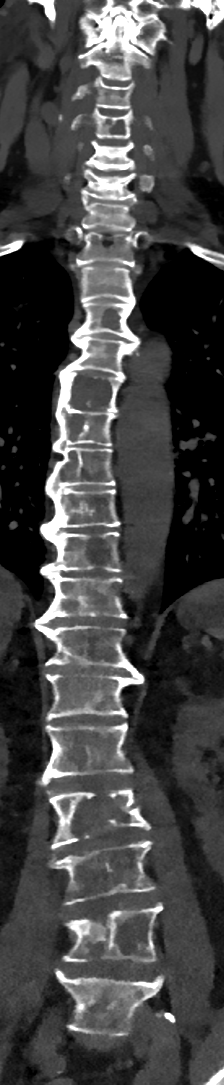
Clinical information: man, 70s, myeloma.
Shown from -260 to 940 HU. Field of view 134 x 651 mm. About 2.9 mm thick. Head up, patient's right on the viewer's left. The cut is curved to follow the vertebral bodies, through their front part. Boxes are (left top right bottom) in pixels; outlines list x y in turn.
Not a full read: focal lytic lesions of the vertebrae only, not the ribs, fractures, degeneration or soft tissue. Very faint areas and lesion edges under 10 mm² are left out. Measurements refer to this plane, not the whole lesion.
Coronal CT reformat of the spine, monoenergetic 40 keV image; low-dose technique without contrast.
The image shows C1 to L5.
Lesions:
- Focal osteolytic lesion, 14 by 8 mm, at (100 52 122 65).
- Focal osteolytic lesion, 4 by 3 mm, at (119 90 124 96).
- Focal osteolytic lesion, 14 by 9 mm, at (106 120 126 134).
- Focal osteolytic lesion, 8 by 3 mm, at (106 159 118 163).
- Focal osteolytic lesion, 8 by 7 mm, at (101 236 113 248).
- Focal osteolytic lesion, 15 by 11 mm, at (101 308 119 330).
- Focal osteolytic lesion, 18 by 12 mm, at (98 343 118 370).
- Focal osteolytic lesion, 27 by 19 mm, outline (78 375 92 375 109 382 111 386 111 398 106 406 94 404 90 399 83 404 69 402 71 399 71 387).
- Focal osteolytic lesion, 18 by 11 mm, at (67 414 85 441).
- Focal osteolytic lesion, 20 by 10 mm, at (60 451 78 480).
- Focal osteolytic lesion, 10 by 6 mm, seen as 2 separate areas, of which the first was measured, (81 468 93 480) and (97 470 103 475).
- Focal osteolytic lesion, 4 by 4 mm, at (93 453 99 459).
- Focal osteolytic lesion, 19 by 11 mm, outline (93 496 106 498 108 501 108 505 102 510 102 512 109 512 112 518 111 522 109 522 111 520 110 519 103 517 98 518 96 516 96 508 90 505 89 503 90 499).
- Focal osteolytic lesion, 21 by 15 mm, at (80 537 111 567).
- Focal osteolytic lesion, 10 by 7 mm, at (60 582 75 593).
- Focal osteolytic lesion, 10 by 7 mm, at (63 600 78 611).
- Focal osteolytic lesion, 6 by 5 mm, at (111 582 119 590).
- Focal osteolytic lesion, 14 by 6 mm, at (88 636 98 659).
- Focal osteolytic lesion, 7 by 5 mm, at (62 799 69 809).
- Focal osteolytic lesion, 38 by 23 mm, outline (94 796 107 796 113 799 116 796 122 797 124 802 119 808 129 815 130 821 120 822 114 818 107 819 106 824 78 837 71 832 71 820 76 807 83 798 90 799).
- Focal osteolytic lesion, 43 by 22 mm, outline (128 848 135 851 132 861 134 866 132 868 127 867 124 870 121 880 117 882 109 874 107 880 110 888 106 892 80 897 84 885 75 877 76 867 83 865 87 869 96 871 105 869 111 874 114 872 114 866 110 862 112 851).
- Focal osteolytic lesion, 12 by 10 mm, at (86 941 104 957).
- Focal osteolytic lesion, 27 by 19 mm, outline (138 914 144 914 149 919 147 925 147 942 139 942 135 951 130 954 124 954 115 941 117 927).
- Focal osteolytic lesion, 13 by 7 mm, at (88 1000 108 1012).
- Focal osteolytic lesion, 4 by 3 mm, at (137 991 142 997).